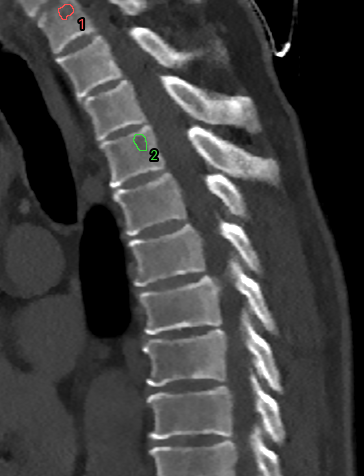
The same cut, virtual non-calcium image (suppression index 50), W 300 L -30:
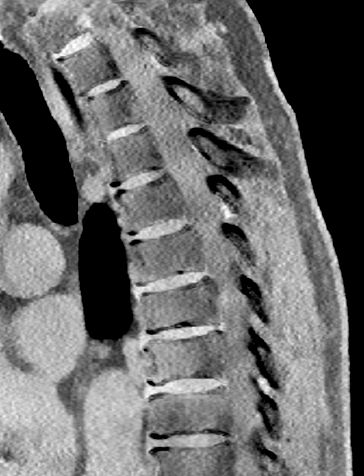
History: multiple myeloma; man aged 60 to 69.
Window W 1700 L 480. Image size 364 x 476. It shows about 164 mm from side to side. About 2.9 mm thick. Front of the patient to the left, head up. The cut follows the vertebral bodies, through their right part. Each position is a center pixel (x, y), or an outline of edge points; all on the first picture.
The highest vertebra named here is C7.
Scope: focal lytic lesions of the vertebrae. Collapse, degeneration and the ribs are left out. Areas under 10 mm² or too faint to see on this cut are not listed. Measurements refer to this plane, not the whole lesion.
Top picture: sagittal reconstruction of a spine CT, monoenergetic 40 keV image; unenhanced low-dose dual-energy scan.
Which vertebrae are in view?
Levels shown: C7 to T10.
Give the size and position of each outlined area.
1. 7 x 5 mm focal osteolytic lesion, at center (65, 11).
2. 8 x 5 mm focal osteolytic lesion, at center (139, 142).